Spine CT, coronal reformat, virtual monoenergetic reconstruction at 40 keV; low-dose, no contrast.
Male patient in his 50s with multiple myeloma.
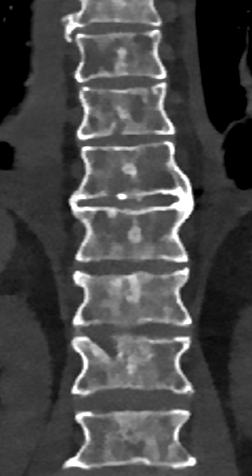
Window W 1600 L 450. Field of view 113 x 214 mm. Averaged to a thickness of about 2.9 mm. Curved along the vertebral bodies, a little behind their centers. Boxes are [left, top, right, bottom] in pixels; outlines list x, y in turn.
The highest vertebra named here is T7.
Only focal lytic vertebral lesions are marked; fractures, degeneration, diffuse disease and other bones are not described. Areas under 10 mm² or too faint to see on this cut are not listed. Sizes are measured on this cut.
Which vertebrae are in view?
The image shows T7 to L2.
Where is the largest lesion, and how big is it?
31 by 19 mm osteolytic lesion, in 3 parts (size of the first), outline [162, 146, 167, 147, 164, 166, 174, 180, 171, 187, 151, 189, 126, 187, 120, 191, 114, 191, 115, 175, 112, 170, 119, 169, 127, 175, 125, 176, 131, 183, 138, 183, 141, 179, 135, 164, 137, 159, 140, 155, 146, 154, 148, 148], [93, 151, 114, 169] and [87, 180, 97, 193].
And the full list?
8 by 3 mm osteolytic lesion, at [80, 11, 93, 21].
4 by 3 mm osteolytic lesion, at [147, 14, 155, 21].
24 by 17 mm osteolytic lesion, in 2 parts (size of the first), [82, 39, 121, 76] and [133, 35, 152, 55].
13 by 7 mm osteolytic lesion, in 2 parts (size of the first), [130, 95, 144, 121] and [88, 117, 98, 129].
31 by 19 mm osteolytic lesion, in 3 parts (size of the first), outline [162, 146, 167, 147, 164, 166, 174, 180, 171, 187, 151, 189, 126, 187, 120, 191, 114, 191, 115, 175, 112, 170, 119, 169, 127, 175, 125, 176, 131, 183, 138, 183, 141, 179, 135, 164, 137, 159, 140, 155, 146, 154, 148, 148], [93, 151, 114, 169] and [87, 180, 97, 193].
19 by 14 mm osteolytic lesion, in 2 parts (size of the first), [92, 211, 131, 242] and outline [157, 211, 175, 211, 176, 218, 165, 230, 164, 234, 154, 241, 152, 239, 146, 239, 141, 233, 143, 231, 154, 230, 157, 224, 168, 224, 167, 222, 161, 222, 158, 219, 165, 218, 166, 215, 157, 213].
18 by 9 mm osteolytic lesion, outline [90, 284, 107, 287, 106, 298, 99, 299, 91, 307, 91, 314, 93, 317, 92, 319, 85, 320, 82, 312, 84, 308, 89, 306, 92, 299, 90, 295, 92, 292].
16 by 9 mm osteolytic lesion, at [142, 279, 172, 298].
13 by 9 mm osteolytic lesion, at [80, 366, 106, 387].
17 by 13 mm osteolytic lesion, at [152, 343, 182, 375].
4 by 3 mm osteolytic lesion, at [175, 381, 182, 388].
21 by 10 mm osteolytic lesion, in 4 parts (size of the first), [82, 418, 107, 462], [159, 439, 171, 460], [177, 450, 186, 459] and [161, 420, 169, 427].
8 by 6 mm osteolytic lesion, at [127, 442, 142, 454].